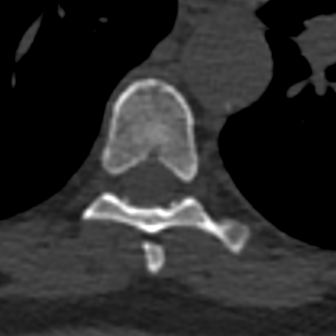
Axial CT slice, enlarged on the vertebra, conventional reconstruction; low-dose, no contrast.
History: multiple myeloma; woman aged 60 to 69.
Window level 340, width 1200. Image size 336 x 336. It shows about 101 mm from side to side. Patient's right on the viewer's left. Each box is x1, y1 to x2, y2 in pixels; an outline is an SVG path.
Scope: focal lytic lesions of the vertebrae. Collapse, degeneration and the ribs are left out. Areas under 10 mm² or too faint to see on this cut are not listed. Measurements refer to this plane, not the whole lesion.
The slice lies in the thoracic spine.
Vertebra: x1=84 y1=79 x2=248 y2=251.
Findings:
No focal lytic lesion is marked on this image.